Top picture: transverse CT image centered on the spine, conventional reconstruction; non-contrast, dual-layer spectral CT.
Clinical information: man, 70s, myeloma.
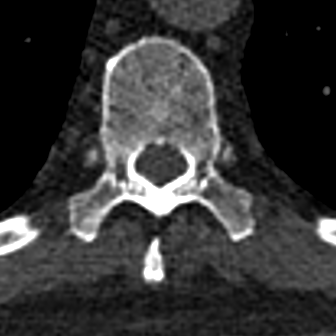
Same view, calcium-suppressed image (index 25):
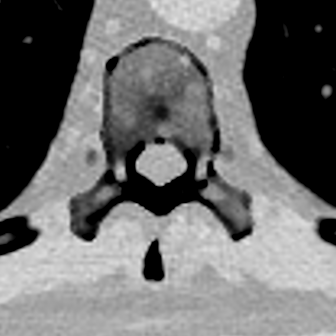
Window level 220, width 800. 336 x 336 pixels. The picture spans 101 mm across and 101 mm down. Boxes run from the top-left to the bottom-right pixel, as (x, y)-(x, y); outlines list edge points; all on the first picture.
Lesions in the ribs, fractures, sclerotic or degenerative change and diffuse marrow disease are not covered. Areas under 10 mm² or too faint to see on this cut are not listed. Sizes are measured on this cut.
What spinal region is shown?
Thoracic spine.
The slice cuts parts of T9 and T10.
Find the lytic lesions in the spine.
No focal lytic lesion is marked on this image.